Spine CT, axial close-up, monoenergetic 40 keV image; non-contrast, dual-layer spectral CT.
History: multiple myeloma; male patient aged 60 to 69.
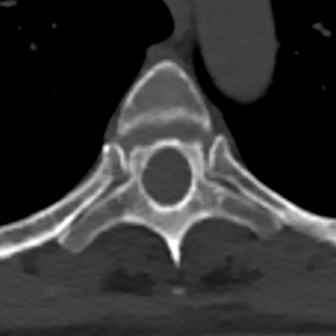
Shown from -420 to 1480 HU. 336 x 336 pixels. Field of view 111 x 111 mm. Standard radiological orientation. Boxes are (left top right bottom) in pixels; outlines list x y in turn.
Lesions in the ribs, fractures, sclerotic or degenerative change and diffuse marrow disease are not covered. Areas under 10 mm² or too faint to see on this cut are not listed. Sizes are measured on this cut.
The slice lies in the thoracic spine.
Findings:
No lytic lesion was outlined on this cut.